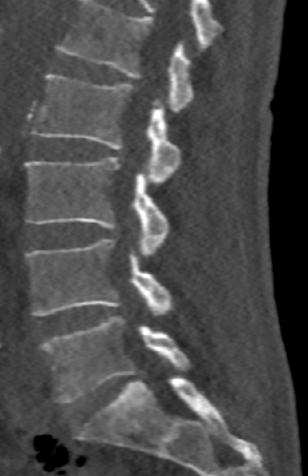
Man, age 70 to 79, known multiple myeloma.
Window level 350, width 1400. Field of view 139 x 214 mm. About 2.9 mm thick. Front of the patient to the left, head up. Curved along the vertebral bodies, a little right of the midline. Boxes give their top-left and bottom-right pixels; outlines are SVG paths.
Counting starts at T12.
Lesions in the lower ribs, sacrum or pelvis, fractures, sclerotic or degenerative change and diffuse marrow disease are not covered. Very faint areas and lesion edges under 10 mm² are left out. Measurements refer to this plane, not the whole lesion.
Sagittal CT reformat of the spine, standard (polyenergetic) image; non-contrast, dual-layer spectral CT.
Levels shown: T12 to L5.
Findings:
0.6 x 0.5 cm focal osteolytic lesion, at x1=94 y1=29 x2=106 y2=39.
Summary: one focal osteolytic lesion.